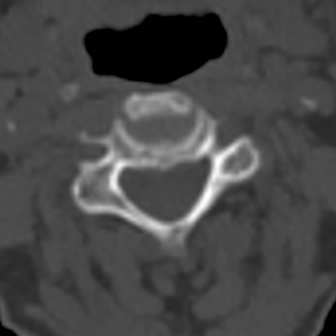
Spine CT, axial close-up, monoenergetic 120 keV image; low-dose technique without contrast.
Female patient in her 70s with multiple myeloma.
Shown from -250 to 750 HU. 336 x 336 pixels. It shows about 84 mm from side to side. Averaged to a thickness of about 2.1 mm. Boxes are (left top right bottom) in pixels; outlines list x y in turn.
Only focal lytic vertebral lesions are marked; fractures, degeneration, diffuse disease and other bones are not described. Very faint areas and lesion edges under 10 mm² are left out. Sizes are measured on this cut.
The slice lies in the cervical spine.
Vertebra: (71 112 261 248).
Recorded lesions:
No focal lytic lesion is marked on this image.